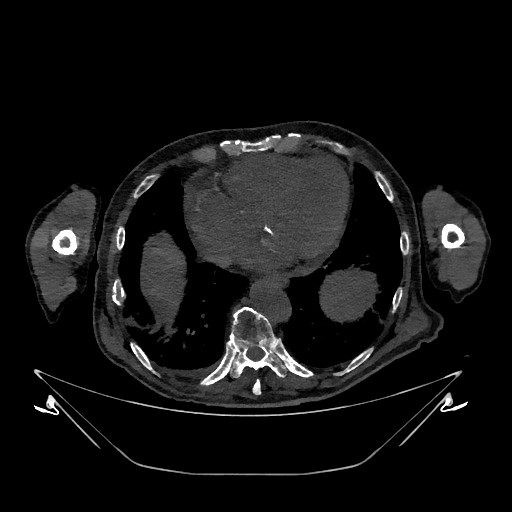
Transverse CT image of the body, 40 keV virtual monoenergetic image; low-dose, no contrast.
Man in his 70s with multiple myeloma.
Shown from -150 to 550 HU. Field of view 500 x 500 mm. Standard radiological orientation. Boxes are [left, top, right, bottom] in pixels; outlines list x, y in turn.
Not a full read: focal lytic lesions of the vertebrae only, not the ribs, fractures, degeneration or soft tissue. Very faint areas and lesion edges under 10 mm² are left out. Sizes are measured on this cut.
Thoracic spine.
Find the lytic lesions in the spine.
Focal osteolytic lesion, 29 by 21 mm, outline [244, 310, 250, 311, 255, 316, 253, 320, 254, 322, 252, 323, 253, 325, 254, 324, 255, 328, 251, 327, 250, 331, 252, 334, 253, 332, 254, 335, 256, 333, 254, 337, 251, 334, 249, 336, 247, 334, 245, 339, 241, 337, 241, 333, 237, 331, 235, 326, 239, 322, 237, 318, 238, 314]. 14 by 8 mm focal osteolytic lesion, at [259, 318, 266, 330].
Total: two focal osteolytic lesions. The largest measures 29 by 21 mm.